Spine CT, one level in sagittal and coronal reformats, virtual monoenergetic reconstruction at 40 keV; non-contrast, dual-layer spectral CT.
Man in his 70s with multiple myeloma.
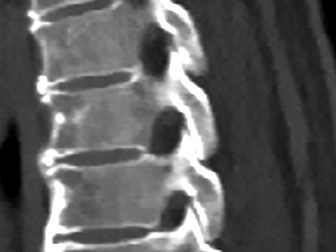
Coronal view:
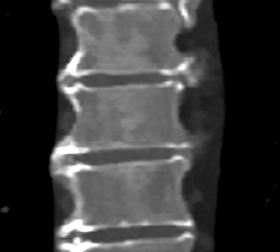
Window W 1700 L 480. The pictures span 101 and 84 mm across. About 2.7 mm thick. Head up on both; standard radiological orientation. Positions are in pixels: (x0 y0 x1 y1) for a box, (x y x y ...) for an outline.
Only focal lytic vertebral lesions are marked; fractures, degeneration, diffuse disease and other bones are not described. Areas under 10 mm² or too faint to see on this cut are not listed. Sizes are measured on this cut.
The pictures show the thoracic spine.
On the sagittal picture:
No lytic lesion is recorded on this cut.
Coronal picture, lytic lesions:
No lytic lesion is recorded on this cut.